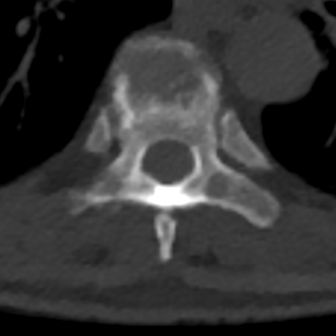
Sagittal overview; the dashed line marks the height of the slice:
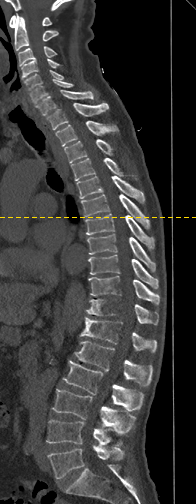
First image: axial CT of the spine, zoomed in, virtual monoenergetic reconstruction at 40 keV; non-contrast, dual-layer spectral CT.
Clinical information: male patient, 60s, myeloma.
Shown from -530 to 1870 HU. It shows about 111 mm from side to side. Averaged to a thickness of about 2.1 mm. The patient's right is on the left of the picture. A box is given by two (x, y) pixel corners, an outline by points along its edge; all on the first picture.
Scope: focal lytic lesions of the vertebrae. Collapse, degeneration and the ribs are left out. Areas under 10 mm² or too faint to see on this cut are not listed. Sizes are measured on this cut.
The slice cuts parts of T6 and T7.
Findings:
No lytic lesion is recorded on this cut.